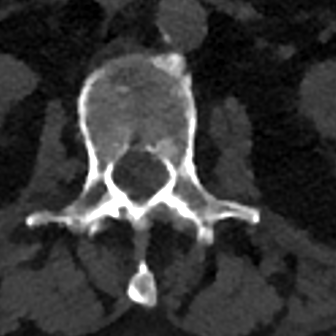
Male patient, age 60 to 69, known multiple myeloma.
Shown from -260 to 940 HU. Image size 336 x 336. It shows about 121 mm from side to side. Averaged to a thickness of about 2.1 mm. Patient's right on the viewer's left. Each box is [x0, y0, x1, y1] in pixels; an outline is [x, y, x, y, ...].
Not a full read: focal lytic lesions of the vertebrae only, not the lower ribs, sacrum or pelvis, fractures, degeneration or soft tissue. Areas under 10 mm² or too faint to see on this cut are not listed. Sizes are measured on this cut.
Spine CT, axial close-up, 40 keV virtual monoenergetic image; low-dose, no contrast.
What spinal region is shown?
The slice lies in the lumbar spine.
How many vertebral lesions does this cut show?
One focal osteolytic lesion.
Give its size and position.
- Focal osteolytic lesion, 10 mm, at [86, 182, 106, 205].